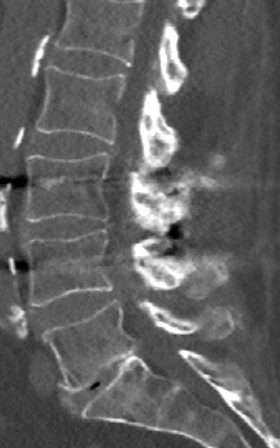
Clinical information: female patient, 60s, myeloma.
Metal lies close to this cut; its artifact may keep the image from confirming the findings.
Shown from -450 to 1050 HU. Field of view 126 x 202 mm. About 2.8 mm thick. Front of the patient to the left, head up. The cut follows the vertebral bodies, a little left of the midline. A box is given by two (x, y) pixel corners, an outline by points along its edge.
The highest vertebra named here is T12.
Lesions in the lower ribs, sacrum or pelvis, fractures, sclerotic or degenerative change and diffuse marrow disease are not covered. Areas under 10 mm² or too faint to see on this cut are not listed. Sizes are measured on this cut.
Sagittal CT reformat of the spine, conventional image; unenhanced low-dose dual-energy scan.
The image shows T12 to L5.
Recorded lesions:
- Focal osteolytic lesion, 8 x 4 mm, at (51, 90)-(60, 105).
- Focal osteolytic lesion, 11 x 4 mm, at (55, 338)-(68, 359).
- Focal osteolytic lesion, 5 x 3 mm, at (98, 339)-(106, 349).